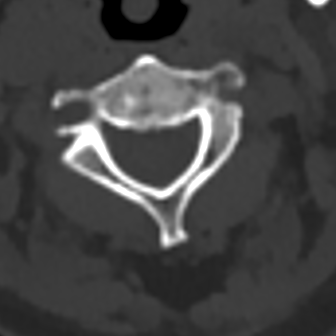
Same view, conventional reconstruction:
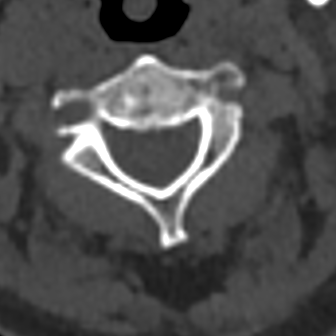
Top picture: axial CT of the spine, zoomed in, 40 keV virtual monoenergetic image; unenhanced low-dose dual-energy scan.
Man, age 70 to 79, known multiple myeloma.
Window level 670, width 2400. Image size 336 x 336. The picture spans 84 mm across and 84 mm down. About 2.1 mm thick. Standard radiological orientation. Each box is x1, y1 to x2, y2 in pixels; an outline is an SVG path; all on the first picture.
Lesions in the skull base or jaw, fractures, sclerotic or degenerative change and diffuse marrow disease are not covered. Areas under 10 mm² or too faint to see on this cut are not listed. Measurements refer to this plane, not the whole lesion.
Level: C2.
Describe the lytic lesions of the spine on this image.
No lytic lesion was outlined on this cut.